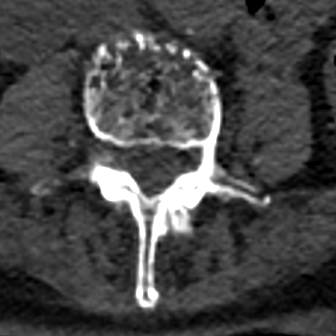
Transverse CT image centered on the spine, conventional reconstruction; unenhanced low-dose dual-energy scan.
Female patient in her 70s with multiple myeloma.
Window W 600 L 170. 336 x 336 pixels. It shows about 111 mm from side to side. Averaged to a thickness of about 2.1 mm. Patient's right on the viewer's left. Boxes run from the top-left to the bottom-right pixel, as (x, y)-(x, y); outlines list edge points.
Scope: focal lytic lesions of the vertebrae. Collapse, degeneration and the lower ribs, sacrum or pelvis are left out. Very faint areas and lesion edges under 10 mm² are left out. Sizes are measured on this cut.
Lumbar spine.
Vertebra: (37, 33)-(268, 306).
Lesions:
[{"label": "focal osteolytic lesion", "size": "23 x 11 mm", "location": "in 7 parts (size of the first), outline (131, 44) (135, 44) (140, 49) (150, 50) (159, 71) (157, 78) (162, 83) (162, 89) (157, 94) (156, 101) (150, 110) (140, 107) (142, 92) (132, 90) (128, 80) (137, 79) (144, 84) (151, 80) (151, 71) (144, 69) (138, 72) (122, 65) (122, 53) (126, 52), outline (164, 50) (172, 54) (179, 53) (185, 61) (190, 61) (194, 65) (192, 85) (187, 93) (184, 92) (186, 83) (184, 81) (170, 78) (169, 74) (178, 66) (173, 61) (161, 60) (160, 54), (134, 121)-(171, 139), (101, 64)-(122, 90), (102, 97)-(115, 112), (184, 97)-(200, 106) and (92, 76)-(100, 87)"}]